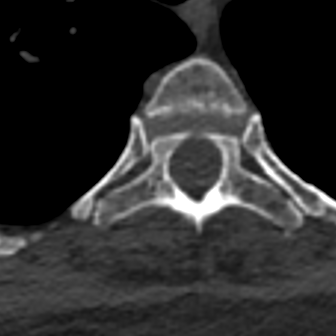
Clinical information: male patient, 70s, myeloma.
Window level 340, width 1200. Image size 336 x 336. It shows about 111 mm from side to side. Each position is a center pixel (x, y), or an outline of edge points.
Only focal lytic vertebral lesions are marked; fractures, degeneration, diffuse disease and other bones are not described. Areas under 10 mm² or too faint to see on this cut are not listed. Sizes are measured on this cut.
Spine CT, axial close-up, conventional image; low-dose, no contrast.
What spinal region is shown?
The slice lies in the thoracic spine.
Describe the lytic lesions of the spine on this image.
No focal lytic lesion is marked on this image.